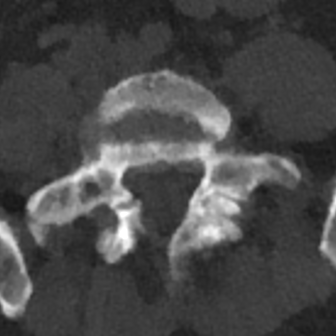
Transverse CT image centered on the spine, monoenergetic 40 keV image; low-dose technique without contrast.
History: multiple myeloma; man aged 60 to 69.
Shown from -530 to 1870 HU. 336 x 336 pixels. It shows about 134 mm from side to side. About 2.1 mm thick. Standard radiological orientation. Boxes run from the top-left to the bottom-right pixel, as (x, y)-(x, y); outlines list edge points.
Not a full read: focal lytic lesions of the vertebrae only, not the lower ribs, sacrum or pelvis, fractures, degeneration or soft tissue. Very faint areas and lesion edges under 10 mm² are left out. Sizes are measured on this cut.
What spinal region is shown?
The slice lies in the lumbar spine.
Levels in the slice: L4 and L5.
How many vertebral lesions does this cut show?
No lytic lesion was outlined on this cut.